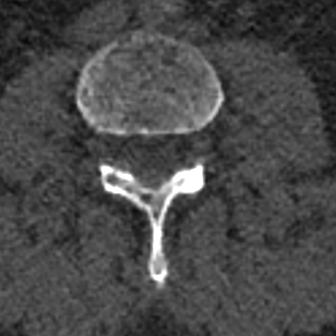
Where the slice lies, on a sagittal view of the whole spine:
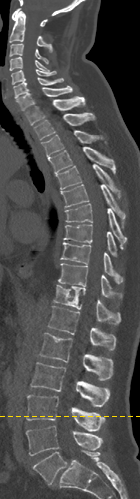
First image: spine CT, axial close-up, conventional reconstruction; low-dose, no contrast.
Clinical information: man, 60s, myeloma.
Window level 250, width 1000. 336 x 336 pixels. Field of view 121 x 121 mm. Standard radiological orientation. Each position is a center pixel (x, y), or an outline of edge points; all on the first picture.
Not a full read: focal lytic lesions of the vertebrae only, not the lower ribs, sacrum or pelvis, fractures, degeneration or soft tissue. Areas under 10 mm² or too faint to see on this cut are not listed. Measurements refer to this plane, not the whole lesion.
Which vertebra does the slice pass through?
This is L3.
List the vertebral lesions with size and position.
7 mm focal lytic lesion, at center (167, 56).